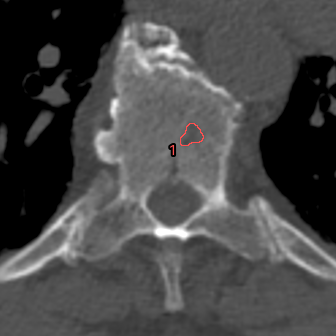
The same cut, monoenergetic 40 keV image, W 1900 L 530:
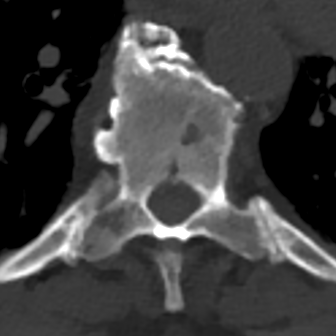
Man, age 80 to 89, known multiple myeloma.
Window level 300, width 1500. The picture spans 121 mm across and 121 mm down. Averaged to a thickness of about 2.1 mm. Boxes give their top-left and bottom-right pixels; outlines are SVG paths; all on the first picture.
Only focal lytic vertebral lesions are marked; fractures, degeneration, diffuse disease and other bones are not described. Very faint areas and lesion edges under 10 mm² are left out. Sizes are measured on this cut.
First image: transverse CT image centered on the spine, standard (polyenergetic) image; non-contrast, dual-layer spectral CT.
The slice lies in the thoracic spine.
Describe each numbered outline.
1. 8 x 7 mm osteolytic lesion, at x1=181 y1=124 x2=202 y2=144.